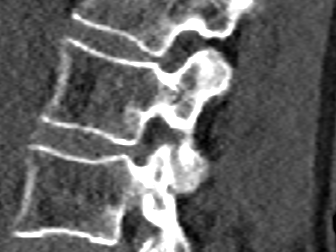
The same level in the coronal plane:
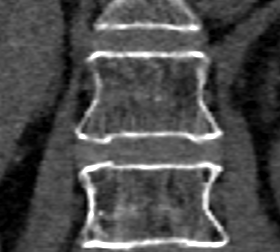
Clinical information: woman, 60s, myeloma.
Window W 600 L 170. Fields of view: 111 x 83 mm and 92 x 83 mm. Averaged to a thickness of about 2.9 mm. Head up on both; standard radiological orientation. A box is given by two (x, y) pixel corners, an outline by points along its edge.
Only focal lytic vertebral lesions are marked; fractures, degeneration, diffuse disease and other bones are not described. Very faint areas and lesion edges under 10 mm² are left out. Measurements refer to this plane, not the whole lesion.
Spine CT, one level in sagittal and coronal reformats, conventional image; non-contrast, dual-layer spectral CT.
The pictures show the thoracic and lumbar spine.
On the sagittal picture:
| Label | Size on this cut | Position |
|---|---|---|
| lytic lesion | partly visible | (169, 0)-(189, 17) |
| lytic lesion | 1.6 x 1.0 cm, mean about -20 HU | (61, 72)-(97, 117) |
| lytic lesion | 1.0 x 0.5 cm | (37, 196)-(53, 225) |
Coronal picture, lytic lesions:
| Finding | Size | Location |
|---|---|---|
| lytic lesion | 1.4 x 0.7 cm, mean about 10 HU | outline (130, 95) (139, 104) (144, 105) (138, 112) (138, 116) (129, 111) (123, 116) (112, 113) (109, 119) (106, 118) (105, 113) (111, 108) (126, 105) (129, 101) (127, 97) |
| lytic lesion | 1.4 x 1.1 cm, mean about -20 HU | (162, 68)-(196, 109) |
| lytic lesion | 1.5 x 0.9 cm, mean about 0 HU | (90, 172)-(118, 214) |
| lytic lesion | 0.5 x 0.4 cm | (99, 219)-(112, 232) |
| lytic lesion | 0.8 x 0.4 cm | (150, 223)-(172, 236) |
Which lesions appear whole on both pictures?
Sagittal (61, 72)-(97, 117) matches coronal (162, 68)-(196, 109); AP 12 mm, transverse 11 mm, craniocaudal 15 mm.